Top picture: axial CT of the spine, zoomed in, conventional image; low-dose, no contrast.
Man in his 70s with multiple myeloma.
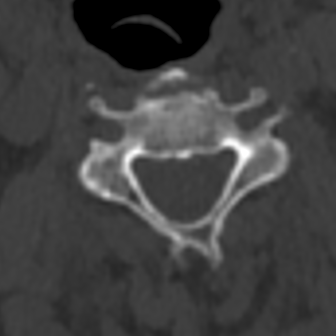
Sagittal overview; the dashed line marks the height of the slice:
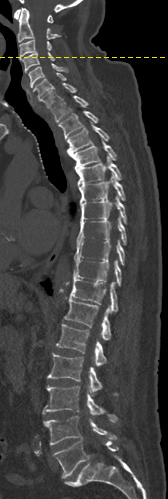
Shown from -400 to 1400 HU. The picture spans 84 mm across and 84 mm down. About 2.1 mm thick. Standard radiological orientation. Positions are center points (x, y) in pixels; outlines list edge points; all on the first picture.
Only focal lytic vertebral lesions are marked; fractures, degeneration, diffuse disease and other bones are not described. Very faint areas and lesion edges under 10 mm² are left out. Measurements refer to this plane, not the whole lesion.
Level: C4.
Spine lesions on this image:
| Label | Size on this cut | Position |
|---|---|---|
| focal lytic lesion | 5 x 3 mm | center (205, 138) |